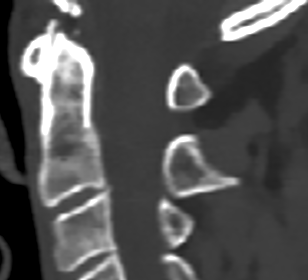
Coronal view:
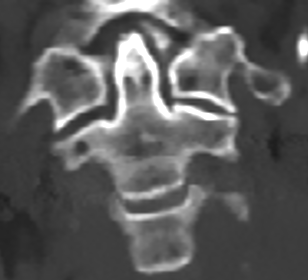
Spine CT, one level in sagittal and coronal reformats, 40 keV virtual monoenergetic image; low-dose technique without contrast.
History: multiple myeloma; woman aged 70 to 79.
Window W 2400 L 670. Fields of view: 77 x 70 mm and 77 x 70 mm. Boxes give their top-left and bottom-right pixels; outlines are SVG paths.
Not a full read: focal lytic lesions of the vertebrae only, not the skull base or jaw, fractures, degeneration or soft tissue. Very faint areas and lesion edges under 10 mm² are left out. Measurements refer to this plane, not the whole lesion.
Cervical spine.
The pictures are centered on C2. Also in view: C1, C3 and C4.
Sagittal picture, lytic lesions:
6 by 5 mm focal lytic lesion, at x1=54 y1=131 x2=73 y2=155.
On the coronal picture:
Focal lytic lesion, 5 by 3 mm, at x1=64 y1=60 x2=82 y2=73. Focal lytic lesion, 9 by 6 mm, outline M133 131L139 133L138 137L144 144L160 142V150L150 148L144 157L127 155L126 150L132 147L128 135Z.
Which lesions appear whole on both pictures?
Sagittal x1=54 y1=131 x2=73 y2=155 matches coronal x1=126 y1=131 x2=161 y2=157; AP 5 mm, transverse 9 mm, craniocaudal 7 mm.